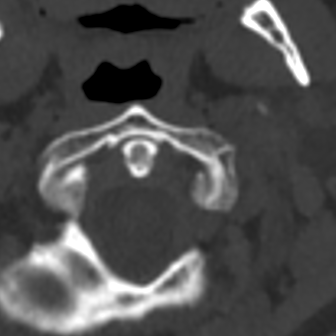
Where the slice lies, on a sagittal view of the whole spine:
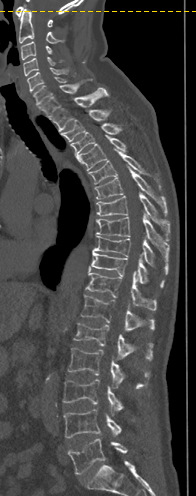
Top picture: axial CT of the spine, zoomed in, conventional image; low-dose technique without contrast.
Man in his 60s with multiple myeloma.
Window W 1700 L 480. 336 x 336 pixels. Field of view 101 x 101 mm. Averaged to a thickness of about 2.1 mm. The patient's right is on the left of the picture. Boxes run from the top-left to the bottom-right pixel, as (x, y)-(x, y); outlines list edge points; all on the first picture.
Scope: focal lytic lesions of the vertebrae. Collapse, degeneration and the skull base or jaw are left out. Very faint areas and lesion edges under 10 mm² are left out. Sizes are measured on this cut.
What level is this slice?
The slice cuts parts of C1 and C2.
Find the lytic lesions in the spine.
No focal lytic lesion is marked on this image.